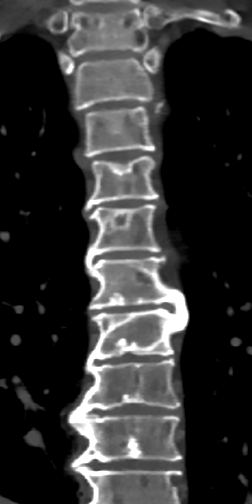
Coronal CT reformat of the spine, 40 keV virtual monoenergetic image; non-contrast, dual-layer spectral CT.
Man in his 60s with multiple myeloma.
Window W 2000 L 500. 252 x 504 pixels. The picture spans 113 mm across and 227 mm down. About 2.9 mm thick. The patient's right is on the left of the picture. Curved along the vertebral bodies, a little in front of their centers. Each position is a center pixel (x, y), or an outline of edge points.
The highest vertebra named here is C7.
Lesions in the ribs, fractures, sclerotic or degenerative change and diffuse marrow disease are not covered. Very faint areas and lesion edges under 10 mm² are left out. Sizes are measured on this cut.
Levels shown: C7 to T10.
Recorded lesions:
- 0.5 x 0.3 cm lytic lesion, at center (84, 22).
- 0.6 x 0.4 cm lytic lesion, at center (139, 37).
- 0.8 x 0.4 cm lytic lesion, at center (143, 278).
- 0.6 x 0.3 cm lytic lesion, at center (166, 428).
- 0.6 x 0.4 cm lytic lesion, at center (174, 480).